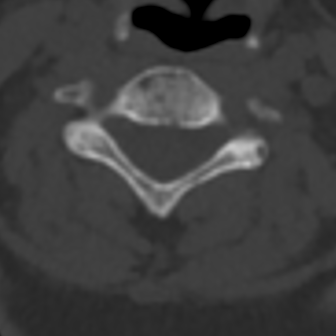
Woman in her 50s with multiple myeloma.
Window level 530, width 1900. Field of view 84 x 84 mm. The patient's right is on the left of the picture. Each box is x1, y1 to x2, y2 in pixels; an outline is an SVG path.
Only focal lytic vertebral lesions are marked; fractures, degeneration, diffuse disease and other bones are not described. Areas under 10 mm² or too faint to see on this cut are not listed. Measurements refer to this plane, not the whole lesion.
Spine CT, axial close-up, standard (polyenergetic) image; non-contrast, dual-layer spectral CT.
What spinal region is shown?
Cervical spine.
Vertebra: x1=55 y1=66 x2=277 y2=216.
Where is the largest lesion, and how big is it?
No focal lytic lesion is marked on this image.